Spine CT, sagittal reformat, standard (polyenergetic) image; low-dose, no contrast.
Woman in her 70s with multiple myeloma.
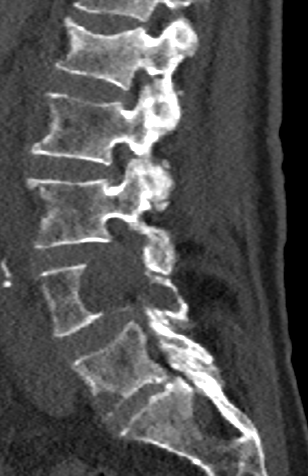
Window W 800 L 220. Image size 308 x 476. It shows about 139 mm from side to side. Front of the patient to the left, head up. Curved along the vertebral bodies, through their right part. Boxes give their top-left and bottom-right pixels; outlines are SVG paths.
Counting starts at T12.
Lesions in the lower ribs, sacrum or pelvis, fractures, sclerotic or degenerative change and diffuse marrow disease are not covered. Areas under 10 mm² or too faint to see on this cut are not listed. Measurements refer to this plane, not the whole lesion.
Levels shown: T12 to L5.
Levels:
T12: x1=74 y1=0 x2=205 y2=41
L1: x1=56 y1=18 x2=196 y2=122
L2: x1=30 y1=87 x2=175 y2=194
L3: x1=26 y1=159 x2=174 y2=274
L4: x1=39 y1=265 x2=187 y2=336
L5: x1=73 y1=308 x2=215 y2=403
Recorded lesions:
9 by 5 mm focal osteolytic lesion, at x1=44 y1=274 x2=64 y2=286. 26 by 14 mm focal osteolytic lesion, outline M87 267H93L98 271V285L106 298L118 304L119 315L106 317L101 311H90L85 308L80 298V287L82 284L80 276Z. 6 by 2 mm focal osteolytic lesion, at x1=97 y1=392 x2=109 y2=397. 8 by 5 mm focal osteolytic lesion, at x1=114 y1=356 x2=131 y2=367.
In all, four focal osteolytic lesions on this image. Largest: 26 by 14 mm.